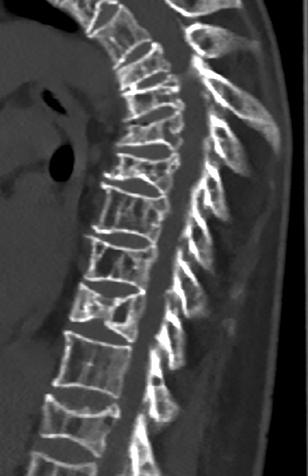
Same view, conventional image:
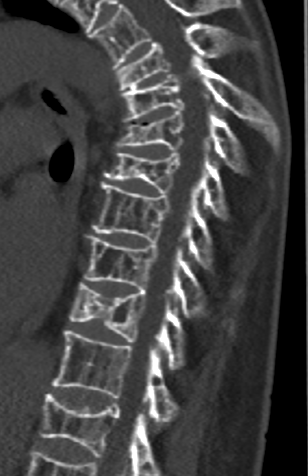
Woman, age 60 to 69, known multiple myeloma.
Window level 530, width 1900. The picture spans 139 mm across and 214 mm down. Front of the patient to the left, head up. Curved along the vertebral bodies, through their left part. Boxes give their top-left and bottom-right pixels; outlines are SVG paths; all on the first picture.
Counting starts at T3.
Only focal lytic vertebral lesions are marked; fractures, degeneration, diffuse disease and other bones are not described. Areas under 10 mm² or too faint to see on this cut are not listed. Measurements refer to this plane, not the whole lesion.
First image: spine CT, sagittal reformat, 40 keV virtual monoenergetic image; low-dose technique without contrast.
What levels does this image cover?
The image shows T3 to L2.
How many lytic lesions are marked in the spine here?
Eleven lytic lesions.
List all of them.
- Lytic lesion, 10 mm, at x1=116 y1=25 x2=133 y2=45.
- Lytic lesion, 5 mm, at x1=145 y1=60 x2=155 y2=68.
- Lytic lesion, 17 mm, at x1=137 y1=92 x2=174 y2=103.
- Lytic lesion, 11 mm, at x1=163 y1=122 x2=177 y2=144.
- Lytic lesion, 16 mm, seen as 3 separate areas, of which the first was measured, outline M139 199L143 202L141 211L142 216L138 218L143 230L139 231L133 228L118 226L122 219L134 221L137 218L133 208Z, outline M113 191L122 194L123 197L116 206L113 214L114 224L109 226L104 224V220L113 199L111 195V192Z and x1=150 y1=210 x2=155 y2=220.
- Lytic lesion, 15 mm, seen as 2 separate areas, of which the first was measured, x1=95 y1=249 x2=120 y2=275 and x1=124 y1=256 x2=135 y2=274.
- Lytic lesion, 10 mm, at x1=113 y1=303 x2=127 y2=321.
- Lytic lesion, 19 mm, seen as 2 separate areas, of which the first was measured, x1=65 y1=341 x2=83 y2=381 and x1=87 y1=367 x2=96 y2=382.
- Lytic lesion, 8 mm, seen as 2 separate areas, of which the first was measured, x1=67 y1=418 x2=81 y2=433 and x1=50 y1=409 x2=62 y2=429.
- Lytic lesion, 4 mm, at x1=104 y1=417 x2=112 y2=424.
- Lytic lesion, partly visible, at x1=37 y1=460 x2=53 y2=475.